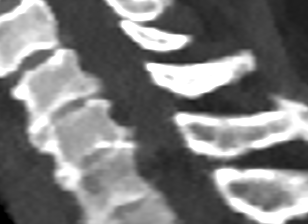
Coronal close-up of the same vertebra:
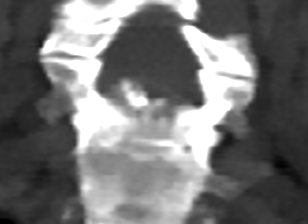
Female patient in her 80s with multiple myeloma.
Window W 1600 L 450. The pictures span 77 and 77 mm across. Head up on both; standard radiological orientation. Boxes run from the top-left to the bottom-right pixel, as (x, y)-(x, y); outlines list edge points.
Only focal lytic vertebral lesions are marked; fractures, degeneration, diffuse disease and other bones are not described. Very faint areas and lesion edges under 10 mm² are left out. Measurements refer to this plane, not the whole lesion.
Sagittal and coronal CT close-ups of one vertebra, 40 keV virtual monoenergetic image; low-dose technique without contrast.
Region: cervical and thoracic spine.
Centered on C6. Neighbors in view: C4, C5, C7 and T1.
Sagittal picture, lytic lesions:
No lytic lesion was outlined on this cut.
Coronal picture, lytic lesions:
No lytic lesion is recorded on this cut.